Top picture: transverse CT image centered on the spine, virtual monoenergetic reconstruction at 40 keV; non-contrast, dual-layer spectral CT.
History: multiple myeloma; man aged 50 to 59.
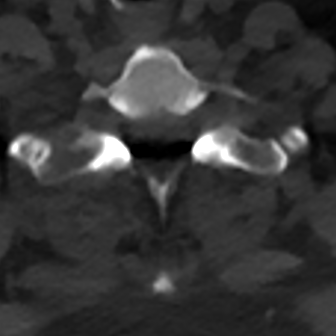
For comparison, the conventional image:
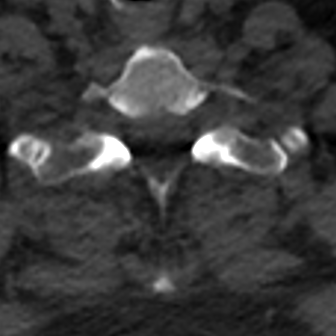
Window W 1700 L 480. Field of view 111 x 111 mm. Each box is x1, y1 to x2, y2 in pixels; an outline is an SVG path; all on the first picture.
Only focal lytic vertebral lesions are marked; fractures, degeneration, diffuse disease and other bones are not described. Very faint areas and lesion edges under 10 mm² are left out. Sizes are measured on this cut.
Cervical and thoracic spine.
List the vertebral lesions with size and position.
12 x 7 mm focal osteolytic lesion, at x1=51 y1=151 x2=87 y2=173.
In all, one focal osteolytic lesion on this image.